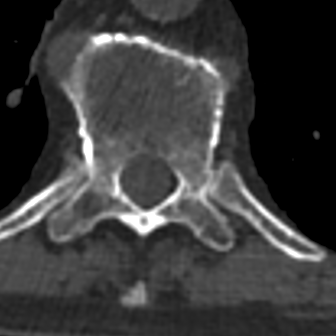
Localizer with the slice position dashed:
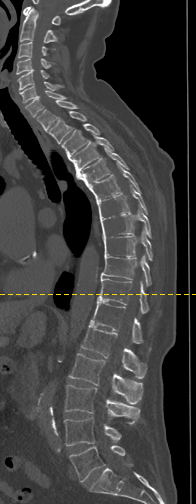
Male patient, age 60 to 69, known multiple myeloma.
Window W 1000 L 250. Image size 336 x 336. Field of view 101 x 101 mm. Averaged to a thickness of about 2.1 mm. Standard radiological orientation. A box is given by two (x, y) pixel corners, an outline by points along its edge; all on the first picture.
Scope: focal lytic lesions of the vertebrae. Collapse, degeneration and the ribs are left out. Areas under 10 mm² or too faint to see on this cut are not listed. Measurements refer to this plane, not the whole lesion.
First image: transverse CT image centered on the spine, conventional image; non-contrast, dual-layer spectral CT.
This is T11.
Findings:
Lytic lesion, 4.2 x 3.1 cm, outline (117, 43) (149, 50) (162, 65) (170, 61) (185, 66) (179, 85) (191, 74) (199, 77) (209, 113) (209, 134) (202, 142) (197, 138) (182, 146) (171, 128) (165, 145) (158, 132) (152, 158) (142, 130) (110, 128) (96, 141) (93, 133) (99, 135) (99, 126) (86, 81) (96, 55).
Summary: one lytic lesion.